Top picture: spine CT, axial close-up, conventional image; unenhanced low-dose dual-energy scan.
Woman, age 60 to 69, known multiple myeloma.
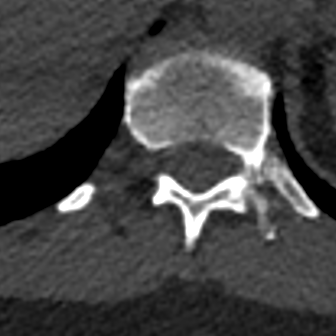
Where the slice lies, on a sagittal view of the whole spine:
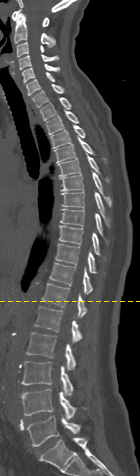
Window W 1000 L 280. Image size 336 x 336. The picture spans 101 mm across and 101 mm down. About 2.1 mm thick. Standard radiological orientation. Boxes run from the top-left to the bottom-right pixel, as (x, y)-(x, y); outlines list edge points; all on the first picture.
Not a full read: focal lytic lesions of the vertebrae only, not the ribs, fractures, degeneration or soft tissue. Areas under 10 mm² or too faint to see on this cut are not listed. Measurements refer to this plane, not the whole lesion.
This is T12.
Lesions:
No focal lytic lesion is marked on this image.